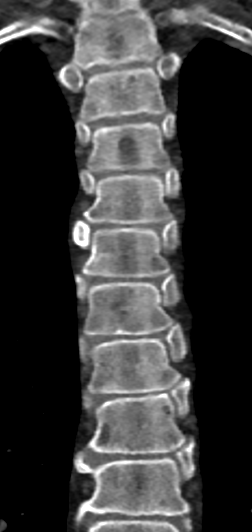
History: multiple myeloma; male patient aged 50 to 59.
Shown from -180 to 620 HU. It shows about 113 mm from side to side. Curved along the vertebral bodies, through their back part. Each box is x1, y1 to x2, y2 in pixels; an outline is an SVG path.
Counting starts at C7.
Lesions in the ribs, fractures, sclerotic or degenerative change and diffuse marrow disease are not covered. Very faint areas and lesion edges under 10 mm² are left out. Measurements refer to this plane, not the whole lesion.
Spine CT, coronal reformat, conventional image; unenhanced low-dose dual-energy scan.
Levels shown: C7 to T10.
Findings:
| Label | Size on this cut | Position |
|---|---|---|
| osteolytic lesion | 10 x 8 mm | x1=118 y1=137 x2=134 y2=158 |
| osteolytic lesion | 5 x 2 mm | x1=123 y1=371 x2=134 y2=376 |
| osteolytic lesion | 10 x 5 mm | x1=98 y1=424 x2=108 y2=443 |